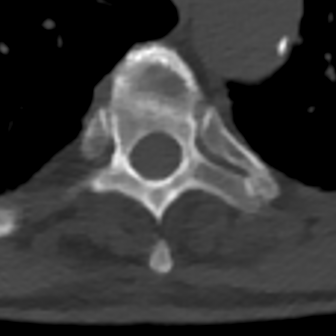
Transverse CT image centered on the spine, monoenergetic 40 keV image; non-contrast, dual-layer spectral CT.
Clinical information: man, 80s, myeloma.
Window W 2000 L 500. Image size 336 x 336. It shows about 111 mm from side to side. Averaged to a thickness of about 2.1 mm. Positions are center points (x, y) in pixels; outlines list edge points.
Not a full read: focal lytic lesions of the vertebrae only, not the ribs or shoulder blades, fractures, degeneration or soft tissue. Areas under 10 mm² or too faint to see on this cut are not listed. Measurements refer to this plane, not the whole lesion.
Region: thoracic spine.
The slice cuts parts of T3 and T4.
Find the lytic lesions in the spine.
No lytic lesion is recorded on this cut.